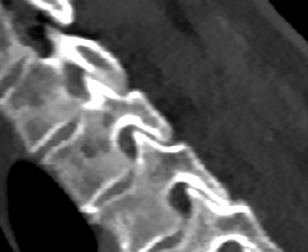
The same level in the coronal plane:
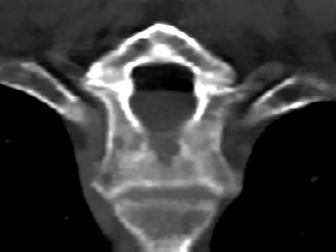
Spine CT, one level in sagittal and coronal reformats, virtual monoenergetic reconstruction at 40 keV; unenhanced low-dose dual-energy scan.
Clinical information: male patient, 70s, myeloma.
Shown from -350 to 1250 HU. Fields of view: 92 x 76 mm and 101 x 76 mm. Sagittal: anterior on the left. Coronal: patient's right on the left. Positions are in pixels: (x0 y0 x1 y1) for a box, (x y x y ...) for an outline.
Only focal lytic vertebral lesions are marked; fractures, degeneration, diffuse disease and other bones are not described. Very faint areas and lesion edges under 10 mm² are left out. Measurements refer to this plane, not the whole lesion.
The pictures show the cervical and thoracic spine.
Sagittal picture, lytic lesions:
- Partly shown osteolytic lesion, at (0 24 9 53).
- 0.9 x 0.6 cm osteolytic lesion, at (81 137 109 157).
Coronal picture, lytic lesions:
0.6 x 0.3 cm osteolytic lesion, at (112 136 122 153).
0.5 x 0.3 cm osteolytic lesion, at (129 133 141 149).
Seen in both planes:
Sagittal (81 137 109 157) matches coronal (112 136 122 153).